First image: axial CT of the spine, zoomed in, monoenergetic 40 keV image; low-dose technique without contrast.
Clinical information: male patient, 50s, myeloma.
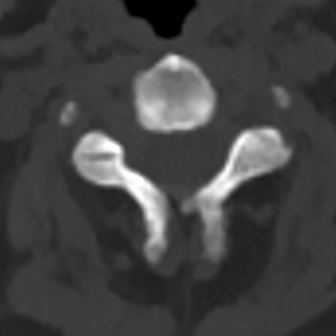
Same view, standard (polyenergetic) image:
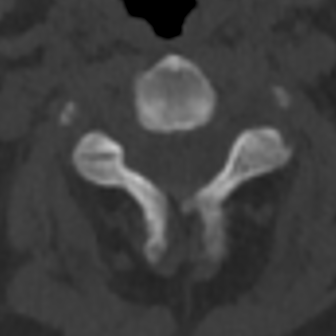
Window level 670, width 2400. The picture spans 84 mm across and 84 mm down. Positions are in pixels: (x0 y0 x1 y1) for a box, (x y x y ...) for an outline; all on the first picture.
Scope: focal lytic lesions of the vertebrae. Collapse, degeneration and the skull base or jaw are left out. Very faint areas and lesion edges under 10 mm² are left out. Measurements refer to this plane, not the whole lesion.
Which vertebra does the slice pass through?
The slice cuts parts of C2 and C3.
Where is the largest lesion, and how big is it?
No lytic lesion is recorded on this cut.